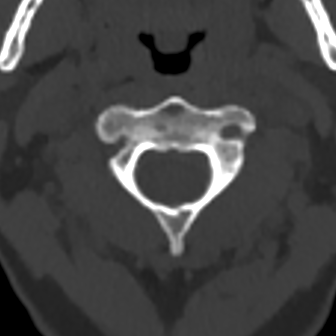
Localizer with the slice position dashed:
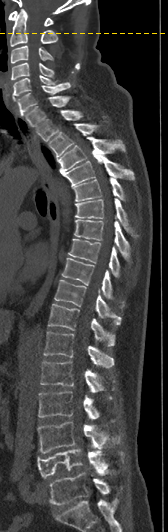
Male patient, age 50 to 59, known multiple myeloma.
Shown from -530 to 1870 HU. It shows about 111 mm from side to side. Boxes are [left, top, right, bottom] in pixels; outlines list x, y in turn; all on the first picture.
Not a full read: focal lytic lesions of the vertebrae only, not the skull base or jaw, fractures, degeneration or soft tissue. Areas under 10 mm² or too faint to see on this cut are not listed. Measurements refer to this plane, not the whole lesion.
Top picture: axial CT of the spine, zoomed in, 40 keV virtual monoenergetic image; low-dose, no contrast.
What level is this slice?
This is C2.
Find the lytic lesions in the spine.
- Focal osteolytic lesion, 6 by 4 mm, at [164, 105, 183, 116].